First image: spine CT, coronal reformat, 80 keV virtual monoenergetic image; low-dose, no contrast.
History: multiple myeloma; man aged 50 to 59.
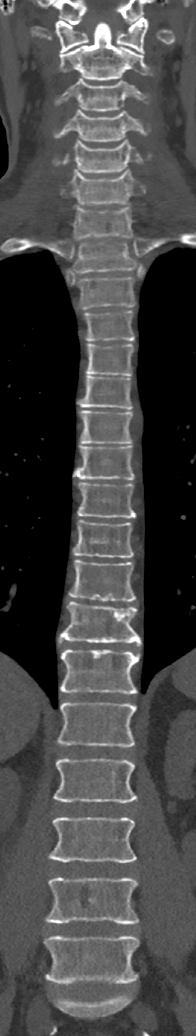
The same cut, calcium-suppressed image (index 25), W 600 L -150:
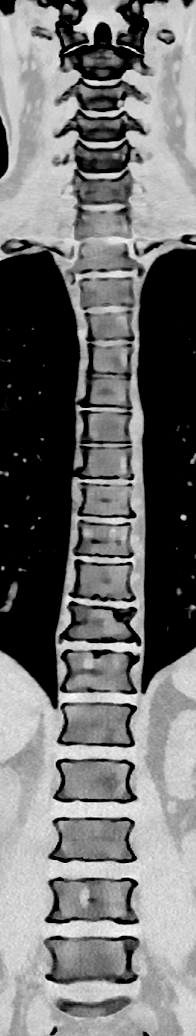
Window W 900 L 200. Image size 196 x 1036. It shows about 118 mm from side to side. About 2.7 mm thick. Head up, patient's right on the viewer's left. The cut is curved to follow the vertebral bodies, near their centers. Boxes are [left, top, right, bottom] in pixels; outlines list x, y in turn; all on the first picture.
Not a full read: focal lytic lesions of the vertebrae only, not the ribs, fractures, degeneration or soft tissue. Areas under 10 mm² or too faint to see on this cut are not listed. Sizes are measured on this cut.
Levels shown: C1 to L5.
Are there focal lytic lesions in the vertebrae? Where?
[{"label": "focal osteolytic lesion", "size": "6 mm", "location": "[65, 60, 71, 67]"},
{"label": "focal osteolytic lesion", "size": "9 mm", "location": "[79, 88, 93, 96]"},
{"label": "focal osteolytic lesion", "size": "8 mm", "location": "[121, 353, 126, 365]"},
{"label": "focal osteolytic lesion", "size": "6 mm", "location": "[120, 459, 125, 468]"},
{"label": "focal osteolytic lesion", "size": "7 mm", "location": "[120, 490, 126, 501]"},
{"label": "focal osteolytic lesion", "size": "6 mm", "location": "[82, 530, 91, 535]"},
{"label": "focal osteolytic lesion", "size": "9 mm", "location": "in 2 parts (size of the first), [121, 527, 127, 541] and [108, 529, 117, 537]"},
{"label": "focal osteolytic lesion", "size": "7 mm", "location": "[105, 619, 114, 629]"},
{"label": "focal osteolytic lesion", "size": "8 mm", "location": "[83, 656, 93, 668]"},
{"label": "focal osteolytic lesion", "size": "8 mm", "location": "[112, 655, 121, 667]"},
{"label": "focal osteolytic lesion", "size": "12 mm", "location": "[79, 887, 89, 906]"}]